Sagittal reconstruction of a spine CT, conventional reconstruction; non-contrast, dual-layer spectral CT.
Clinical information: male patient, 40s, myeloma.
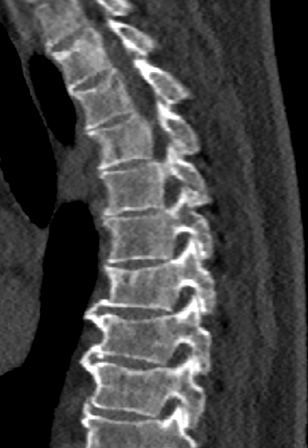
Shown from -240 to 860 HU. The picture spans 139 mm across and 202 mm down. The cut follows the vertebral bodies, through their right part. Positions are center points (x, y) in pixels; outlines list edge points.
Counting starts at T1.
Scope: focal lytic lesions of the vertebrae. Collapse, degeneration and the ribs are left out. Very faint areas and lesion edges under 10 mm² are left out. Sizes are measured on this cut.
Vertebrae in view: T1 to T10.
Recorded lesions:
- Focal osteolytic lesion, 5 by 3 mm, at center (115, 82).
- Focal osteolytic lesion, 6 by 3 mm, at center (118, 152).
- Focal osteolytic lesion, 11 by 7 mm, at center (136, 246); mean about 130 HU.